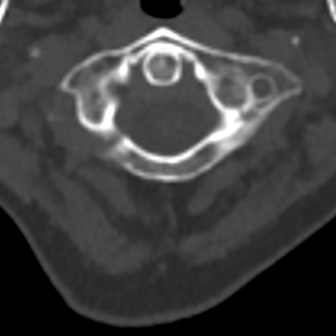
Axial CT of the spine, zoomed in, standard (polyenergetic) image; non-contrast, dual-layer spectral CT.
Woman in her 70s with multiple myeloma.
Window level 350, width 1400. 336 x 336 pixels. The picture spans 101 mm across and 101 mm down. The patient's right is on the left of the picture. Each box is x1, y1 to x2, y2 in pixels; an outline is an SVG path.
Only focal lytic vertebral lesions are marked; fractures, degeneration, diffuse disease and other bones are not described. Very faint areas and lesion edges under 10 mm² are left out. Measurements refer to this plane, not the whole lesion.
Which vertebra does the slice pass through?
The slice cuts parts of C1 and C2.
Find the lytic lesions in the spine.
No lytic lesion was outlined on this cut.